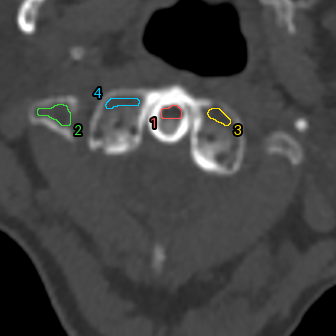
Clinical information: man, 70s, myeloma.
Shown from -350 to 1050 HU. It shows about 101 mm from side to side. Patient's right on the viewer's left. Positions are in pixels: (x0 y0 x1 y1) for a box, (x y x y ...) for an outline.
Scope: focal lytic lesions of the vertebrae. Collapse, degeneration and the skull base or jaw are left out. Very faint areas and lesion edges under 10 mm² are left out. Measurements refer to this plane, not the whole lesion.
Spine CT, axial close-up, conventional image; unenhanced low-dose dual-energy scan.
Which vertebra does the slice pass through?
Levels in the slice: C1 and C2.
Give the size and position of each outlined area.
1. Focal osteolytic lesion, 6 x 3 mm, at (162 106 180 117).
2. Focal osteolytic lesion, 10 x 6 mm, outline (58 105 66 107 69 113 68 124 62 124 48 114 38 113 39 109 51 109).
3. Focal osteolytic lesion, 7 x 3 mm, at (208 109 229 124).
4. Focal osteolytic lesion, 10 x 2 mm, at (106 99 138 107).